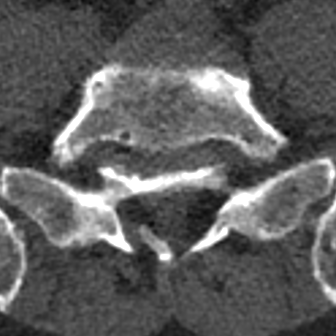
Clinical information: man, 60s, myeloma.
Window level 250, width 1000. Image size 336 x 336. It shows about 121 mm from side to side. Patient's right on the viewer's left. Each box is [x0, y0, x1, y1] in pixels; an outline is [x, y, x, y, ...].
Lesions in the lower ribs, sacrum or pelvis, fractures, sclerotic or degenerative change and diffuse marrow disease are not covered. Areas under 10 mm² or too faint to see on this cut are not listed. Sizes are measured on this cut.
Spine CT, axial close-up, standard (polyenergetic) image; low-dose, no contrast.
Region: lumbar spine.
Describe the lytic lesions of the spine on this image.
No lytic lesion is recorded on this cut.